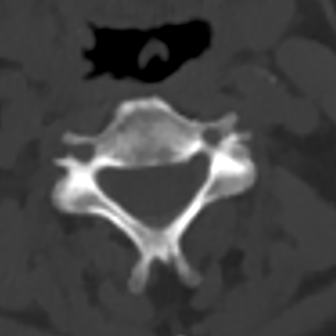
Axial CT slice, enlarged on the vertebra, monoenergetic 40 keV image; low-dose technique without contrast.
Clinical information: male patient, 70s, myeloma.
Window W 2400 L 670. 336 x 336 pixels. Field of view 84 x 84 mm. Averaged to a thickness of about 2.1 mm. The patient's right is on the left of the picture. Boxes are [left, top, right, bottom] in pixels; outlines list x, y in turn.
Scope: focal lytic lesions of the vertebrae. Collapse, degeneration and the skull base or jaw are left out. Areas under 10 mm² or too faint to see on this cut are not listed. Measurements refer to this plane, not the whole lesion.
The slice lies in the cervical spine.
This is C4.
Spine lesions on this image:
No lytic lesion is recorded on this cut.